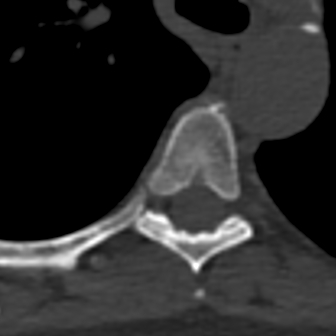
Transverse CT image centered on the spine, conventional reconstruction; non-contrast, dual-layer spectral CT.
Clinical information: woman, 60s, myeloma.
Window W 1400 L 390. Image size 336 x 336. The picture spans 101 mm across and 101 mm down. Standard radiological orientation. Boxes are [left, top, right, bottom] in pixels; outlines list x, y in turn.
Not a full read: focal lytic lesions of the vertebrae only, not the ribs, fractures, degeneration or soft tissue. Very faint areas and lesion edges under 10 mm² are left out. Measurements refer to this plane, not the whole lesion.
Thoracic spine.
The vertebra's cross-section is at [137, 104, 253, 271].
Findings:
No lytic lesion was outlined on this cut.